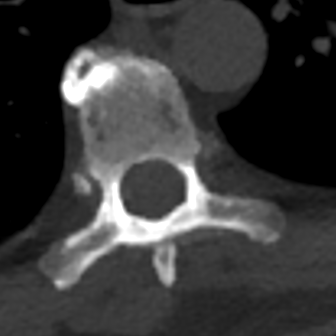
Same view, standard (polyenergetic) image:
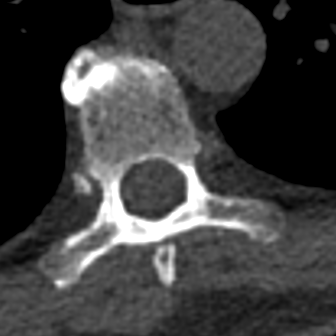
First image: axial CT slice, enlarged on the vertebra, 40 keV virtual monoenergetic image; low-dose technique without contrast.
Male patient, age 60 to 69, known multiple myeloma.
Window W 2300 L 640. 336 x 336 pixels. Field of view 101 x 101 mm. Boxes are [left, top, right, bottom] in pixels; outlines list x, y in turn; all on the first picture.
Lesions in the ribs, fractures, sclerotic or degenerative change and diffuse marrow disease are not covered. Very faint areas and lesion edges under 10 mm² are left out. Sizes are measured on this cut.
The slice lies in the thoracic spine.
The slice cuts parts of T6 and T7.
Findings:
No lytic lesion was outlined on this cut.